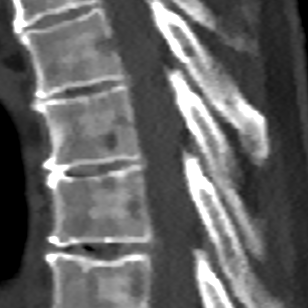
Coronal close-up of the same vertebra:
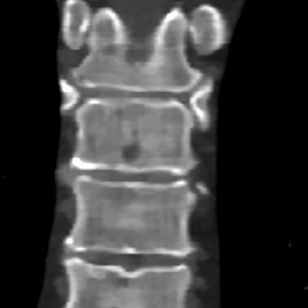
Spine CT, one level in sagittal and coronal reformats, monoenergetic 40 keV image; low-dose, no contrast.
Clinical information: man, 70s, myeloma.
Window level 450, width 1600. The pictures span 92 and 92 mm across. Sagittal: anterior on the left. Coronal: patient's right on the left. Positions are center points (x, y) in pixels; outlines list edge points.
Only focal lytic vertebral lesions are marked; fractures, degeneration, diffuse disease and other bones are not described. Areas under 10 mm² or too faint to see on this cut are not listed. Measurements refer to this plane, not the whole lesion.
The pictures show the thoracic spine.
Centered on T6. Neighbors in view: T4, T5, T7 and T8.
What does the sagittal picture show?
[{"label": "focal lytic lesion", "size": "6 x 4 mm", "location": "center (111, 140)"},
{"label": "focal lytic lesion", "size": "6 x 4 mm", "location": "center (120, 118)"}]
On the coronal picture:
[{"label": "focal lytic lesion", "size": "7 x 5 mm", "location": "center (131, 151)"},
{"label": "focal lytic lesion", "size": "4 x 3 mm", "location": "center (121, 283)"}]
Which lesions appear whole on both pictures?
The lesion at center (111, 140) (sagittal) is the one at center (131, 151) (coronal): 4 mm front to back, 6 mm side to side, 6 mm tall.